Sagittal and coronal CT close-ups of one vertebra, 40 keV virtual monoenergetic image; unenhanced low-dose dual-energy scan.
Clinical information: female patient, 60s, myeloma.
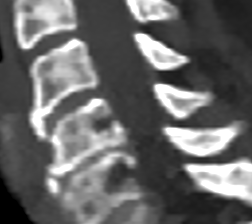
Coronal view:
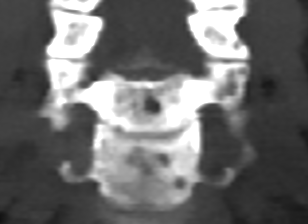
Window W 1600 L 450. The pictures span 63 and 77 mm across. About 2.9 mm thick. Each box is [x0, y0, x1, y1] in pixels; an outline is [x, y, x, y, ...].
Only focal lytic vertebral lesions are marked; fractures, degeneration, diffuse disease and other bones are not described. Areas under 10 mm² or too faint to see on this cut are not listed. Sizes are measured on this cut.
The pictures show the cervical spine.
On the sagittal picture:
- 0.6 x 0.4 cm lytic lesion, at [92, 114, 111, 130].
- 1.0 x 0.5 cm lytic lesion, at [104, 158, 133, 193].
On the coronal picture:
- 0.4 x 0.4 cm lytic lesion, at [144, 97, 159, 112].
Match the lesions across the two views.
Sagittal [92, 114, 111, 130] matches coronal [144, 97, 159, 112]; AP 5 mm, transverse 4 mm, craniocaudal 4 mm.